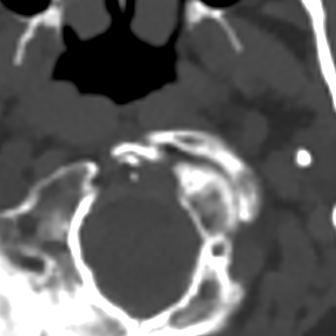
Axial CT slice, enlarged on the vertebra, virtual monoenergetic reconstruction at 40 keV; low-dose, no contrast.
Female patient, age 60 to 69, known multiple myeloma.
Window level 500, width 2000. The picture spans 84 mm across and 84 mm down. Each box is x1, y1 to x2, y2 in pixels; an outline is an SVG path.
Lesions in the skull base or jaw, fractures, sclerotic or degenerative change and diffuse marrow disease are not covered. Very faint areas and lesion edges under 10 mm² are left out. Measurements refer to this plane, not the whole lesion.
The slice passes through C1.
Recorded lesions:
No focal lytic lesion is marked on this image.